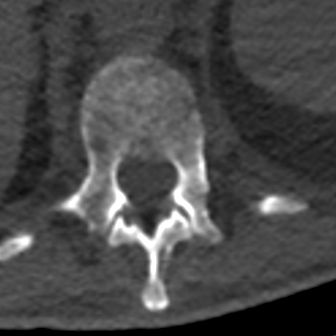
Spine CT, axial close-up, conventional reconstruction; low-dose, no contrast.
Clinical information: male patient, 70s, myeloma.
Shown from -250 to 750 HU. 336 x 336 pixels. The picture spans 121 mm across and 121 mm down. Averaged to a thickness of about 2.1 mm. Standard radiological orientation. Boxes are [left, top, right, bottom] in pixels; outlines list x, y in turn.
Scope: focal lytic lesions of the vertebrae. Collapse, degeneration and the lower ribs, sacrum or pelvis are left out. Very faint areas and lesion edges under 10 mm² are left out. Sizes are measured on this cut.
Thoracic and lumbar spine.
The slice cuts parts of T12 and L1.
Lesions:
- 16 x 12 mm osteolytic lesion, at [158, 93, 193, 131].